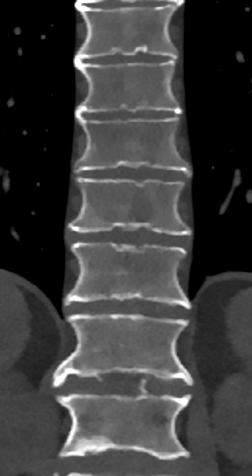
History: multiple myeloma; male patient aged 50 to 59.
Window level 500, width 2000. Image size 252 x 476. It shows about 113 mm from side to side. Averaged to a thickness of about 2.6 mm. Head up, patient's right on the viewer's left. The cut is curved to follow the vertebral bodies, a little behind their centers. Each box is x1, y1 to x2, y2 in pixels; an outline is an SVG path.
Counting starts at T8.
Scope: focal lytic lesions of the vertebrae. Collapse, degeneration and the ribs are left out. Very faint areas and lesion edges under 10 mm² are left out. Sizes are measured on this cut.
Coronal CT reformat of the spine, monoenergetic 40 keV image; non-contrast, dual-layer spectral CT.
Vertebrae in view: T8 to L2.
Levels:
T8: x1=77 y1=5 x2=176 y2=58; T9: x1=77 y1=62 x2=180 y2=111; T10: x1=77 y1=118 x2=188 y2=170; T11: x1=68 y1=178 x2=190 y2=234; T12: x1=65 y1=243 x2=191 y2=307; L1: x1=53 y1=314 x2=193 y2=385; L2: x1=57 y1=395 x2=190 y2=458
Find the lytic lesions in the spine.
Lytic lesion, 10 x 8 mm, at x1=130 y1=202 x2=148 y2=221. 8 x 5 mm lytic lesion, at x1=153 y1=412 x2=168 y2=425.
Total: two lytic lesions. Largest: 10 x 8 mm.